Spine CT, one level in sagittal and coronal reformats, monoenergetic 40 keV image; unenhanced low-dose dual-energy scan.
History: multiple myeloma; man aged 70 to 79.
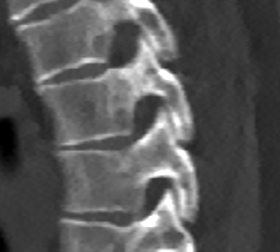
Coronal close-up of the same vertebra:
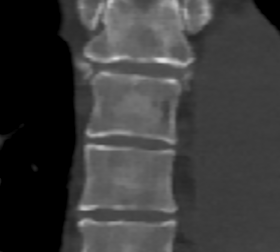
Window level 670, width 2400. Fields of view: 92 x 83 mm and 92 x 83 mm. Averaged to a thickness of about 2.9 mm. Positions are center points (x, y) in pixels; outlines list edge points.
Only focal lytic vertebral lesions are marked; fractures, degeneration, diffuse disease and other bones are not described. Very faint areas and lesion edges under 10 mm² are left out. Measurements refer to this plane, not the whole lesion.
Region: thoracic spine.
The pictures are centered on T5. Neighbors in view: T3, T4, T6 and T7.
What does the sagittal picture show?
- Focal lytic lesion, 6 x 4 mm, at center (87, 110).
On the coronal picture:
- Focal lytic lesion, 6 x 2 mm, at center (164, 109).
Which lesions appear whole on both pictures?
Sagittal center (87, 110) matches coronal center (164, 109); AP 4 mm, transverse 2 mm, craniocaudal 6 mm.